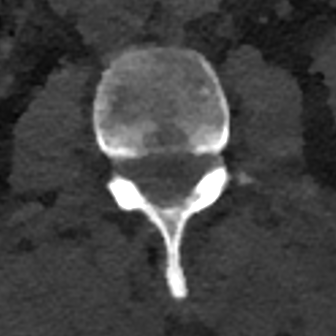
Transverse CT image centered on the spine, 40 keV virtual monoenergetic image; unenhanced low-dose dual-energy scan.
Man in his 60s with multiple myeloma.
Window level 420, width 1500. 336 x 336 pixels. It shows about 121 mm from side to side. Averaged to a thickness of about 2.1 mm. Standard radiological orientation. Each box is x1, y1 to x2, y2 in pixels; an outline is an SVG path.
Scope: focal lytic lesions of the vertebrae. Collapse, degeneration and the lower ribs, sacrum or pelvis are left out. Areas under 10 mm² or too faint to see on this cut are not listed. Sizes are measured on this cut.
Region: lumbar spine.
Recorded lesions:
| Label | Size on this cut | Position |
|---|---|---|
| focal osteolytic lesion | 1.0 x 0.6 cm | x1=113 y1=85 x2=128 y2=112 |
| focal osteolytic lesion | 1.1 x 0.9 cm | x1=155 y1=123 x2=185 y2=147 |